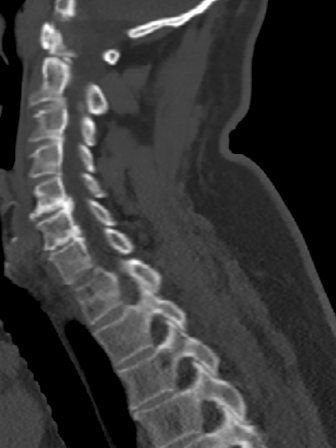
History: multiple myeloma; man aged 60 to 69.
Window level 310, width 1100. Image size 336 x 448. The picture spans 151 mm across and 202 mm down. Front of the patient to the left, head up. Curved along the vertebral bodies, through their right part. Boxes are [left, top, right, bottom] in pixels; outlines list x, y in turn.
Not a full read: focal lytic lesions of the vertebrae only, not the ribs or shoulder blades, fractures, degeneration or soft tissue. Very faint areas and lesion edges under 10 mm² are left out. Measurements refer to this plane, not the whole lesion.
Spine CT, sagittal reformat, 120 keV virtual monoenergetic image; low-dose technique without contrast.
Vertebrae in view: C1 to T5.
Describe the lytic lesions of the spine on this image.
| Finding | Size | Location |
|---|---|---|
| focal osteolytic lesion | 7 x 5 mm | [159, 354, 170, 368] |
| focal osteolytic lesion | 12 x 7 mm | [165, 406, 181, 432] |